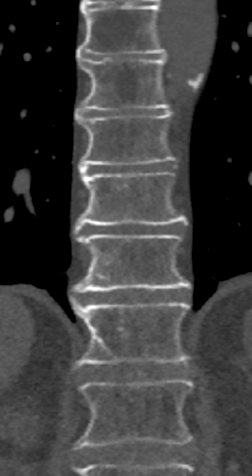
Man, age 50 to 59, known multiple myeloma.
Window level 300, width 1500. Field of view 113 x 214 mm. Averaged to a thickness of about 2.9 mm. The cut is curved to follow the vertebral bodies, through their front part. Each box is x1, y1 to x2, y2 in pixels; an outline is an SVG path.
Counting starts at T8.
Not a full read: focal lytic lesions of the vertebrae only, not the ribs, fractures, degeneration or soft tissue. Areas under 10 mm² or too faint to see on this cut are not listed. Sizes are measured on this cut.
Coronal reconstruction of a spine CT, standard (polyenergetic) image; low-dose technique without contrast.
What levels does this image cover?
Levels shown: T8 to L3.
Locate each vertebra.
T8: x1=78 y1=6 x2=164 y2=54
T9: x1=80 y1=58 x2=167 y2=109
T10: x1=80 y1=114 x2=173 y2=171
T11: x1=76 y1=172 x2=187 y2=229
T12: x1=73 y1=234 x2=190 y2=293
L1: x1=73 y1=302 x2=189 y2=365
L2: x1=75 y1=380 x2=193 y2=448
L3: x1=74 y1=463 x2=193 y2=475
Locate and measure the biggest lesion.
Focal osteolytic lesion, 2.3 x 1.7 cm, outline M116 10L130 13L135 11L140 15V23L133 33L138 40L130 41L128 44L123 43L117 49H110L102 46L93 36V25L104 14Z.
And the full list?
- Focal osteolytic lesion, 2.3 x 1.7 cm, outline M116 10L130 13L135 11L140 15V23L133 33L138 40L130 41L128 44L123 43L117 49H110L102 46L93 36V25L104 14Z.
- Focal osteolytic lesion, 2.2 x 1.6 cm, outline M124 62L132 69L139 67L135 77L137 87L134 99L122 100L115 91L114 81L110 79L107 82H102L97 75L98 69L101 71V75L111 73L115 66L122 69Z.
- Focal osteolytic lesion, 0.8 x 0.4 cm, at x1=108 y1=122 x2=122 y2=135.
- Focal osteolytic lesion, 0.6 x 0.5 cm, at x1=99 y1=181 x2=109 y2=193.
- Focal osteolytic lesion, 1.9 x 1.0 cm, seen as 2 separate areas, of which the first was measured, x1=98 y1=312 x2=120 y2=351 and x1=126 y1=319 x2=141 y2=337.